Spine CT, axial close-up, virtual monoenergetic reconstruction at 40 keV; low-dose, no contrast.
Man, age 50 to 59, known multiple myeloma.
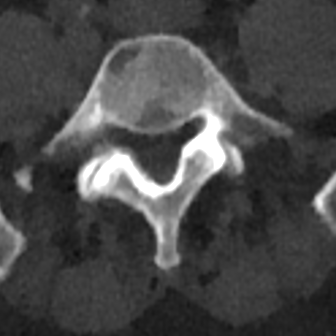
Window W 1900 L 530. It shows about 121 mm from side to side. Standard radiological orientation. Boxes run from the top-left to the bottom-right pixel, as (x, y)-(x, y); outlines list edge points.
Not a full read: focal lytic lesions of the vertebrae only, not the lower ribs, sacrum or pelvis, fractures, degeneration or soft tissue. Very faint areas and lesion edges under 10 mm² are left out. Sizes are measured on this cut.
Lumbar spine.
Vertebra: (46, 33)-(289, 268).
Findings:
- 14 x 5 mm osteolytic lesion, outline (134, 47) (139, 47) (140, 50) (121, 69) (117, 69) (115, 72) (109, 70) (108, 65) (111, 59) (120, 50) (129, 50).